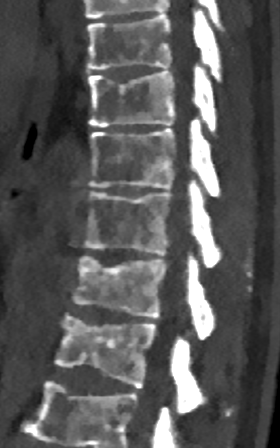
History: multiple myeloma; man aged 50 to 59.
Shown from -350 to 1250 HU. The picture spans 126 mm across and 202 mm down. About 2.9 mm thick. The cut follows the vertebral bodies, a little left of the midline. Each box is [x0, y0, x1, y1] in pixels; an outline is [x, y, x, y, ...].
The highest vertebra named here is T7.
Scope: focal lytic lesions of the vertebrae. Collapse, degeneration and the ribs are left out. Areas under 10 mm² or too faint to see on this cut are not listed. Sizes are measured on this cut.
Spine CT, sagittal reformat, monoenergetic 40 keV image; unenhanced low-dose dual-energy scan.
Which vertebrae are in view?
Vertebrae in view: T7 to L2.
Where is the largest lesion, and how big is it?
Focal osteolytic lesion, 34 x 21 mm, outline [105, 136, 109, 136, 119, 144, 114, 155, 105, 159, 104, 161, 109, 164, 127, 164, 126, 160, 134, 159, 131, 148, 149, 146, 152, 144, 152, 138, 159, 139, 159, 145, 154, 148, 161, 153, 143, 158, 144, 160, 140, 162, 141, 177, 139, 179, 97, 182, 96, 173, 99, 168, 100, 152, 96, 142].
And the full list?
Focal osteolytic lesion, 22 x 17 mm, outline [107, 24, 113, 24, 112, 30, 121, 34, 123, 44, 126, 47, 137, 43, 136, 41, 129, 41, 130, 36, 138, 37, 142, 46, 138, 48, 135, 57, 128, 58, 124, 56, 123, 52, 119, 52, 117, 59, 106, 58, 98, 63, 95, 58, 96, 45, 105, 42, 103, 33].
Focal osteolytic lesion, 18 x 8 mm, outline [156, 25, 159, 26, 160, 32, 167, 33, 167, 42, 164, 42, 162, 39, 155, 50, 155, 58, 152, 61, 144, 61, 143, 59, 146, 56, 145, 53, 149, 50, 153, 42, 150, 36, 156, 34, 153, 30].
Focal osteolytic lesion, 14 x 11 mm, seen as 2 separate areas, of which the first was measured, [124, 84, 148, 113] and [96, 88, 118, 120].
Focal osteolytic lesion, 34 x 21 mm, outline [105, 136, 109, 136, 119, 144, 114, 155, 105, 159, 104, 161, 109, 164, 127, 164, 126, 160, 134, 159, 131, 148, 149, 146, 152, 144, 152, 138, 159, 139, 159, 145, 154, 148, 161, 153, 143, 158, 144, 160, 140, 162, 141, 177, 139, 179, 97, 182, 96, 173, 99, 168, 100, 152, 96, 142].
Focal osteolytic lesion, 26 x 17 mm, outline [95, 200, 102, 202, 112, 200, 112, 213, 114, 215, 121, 215, 127, 220, 141, 220, 146, 226, 144, 228, 143, 225, 140, 224, 135, 227, 125, 227, 128, 224, 119, 221, 115, 226, 116, 230, 111, 230, 113, 235, 110, 238, 101, 238, 99, 222, 94, 211].
Focal osteolytic lesion, 7 x 6 mm, at [67, 347, 80, 360].
Focal osteolytic lesion, 6 x 5 mm, at [123, 363, 133, 374].
Focal osteolytic lesion, 21 x 13 mm, seen as 2 separate areas, of which the first was measured, [41, 393, 76, 439] and [109, 418, 119, 427].
Focal osteolytic lesion, 5 x 3 mm, at [86, 426, 95, 433].
Focal osteolytic lesion, 6 x 3 mm, at [119, 406, 131, 413].